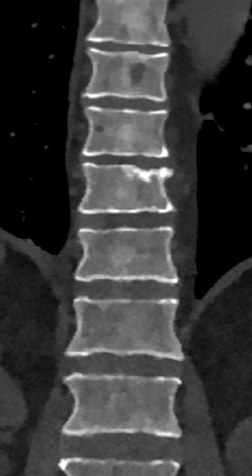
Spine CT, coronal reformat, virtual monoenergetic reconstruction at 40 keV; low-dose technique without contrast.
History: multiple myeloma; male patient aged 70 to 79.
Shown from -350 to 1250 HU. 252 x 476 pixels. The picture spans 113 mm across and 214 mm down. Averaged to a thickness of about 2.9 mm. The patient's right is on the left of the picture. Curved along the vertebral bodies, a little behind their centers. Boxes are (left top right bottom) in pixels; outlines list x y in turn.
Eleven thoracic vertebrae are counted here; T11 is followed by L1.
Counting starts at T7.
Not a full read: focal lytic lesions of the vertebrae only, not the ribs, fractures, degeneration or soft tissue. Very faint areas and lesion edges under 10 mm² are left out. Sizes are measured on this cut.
Levels shown: T7 to L3.
Findings:
| Finding | Size | Location |
|---|---|---|
| focal osteolytic lesion | 10 mm | (130 63 144 82) |